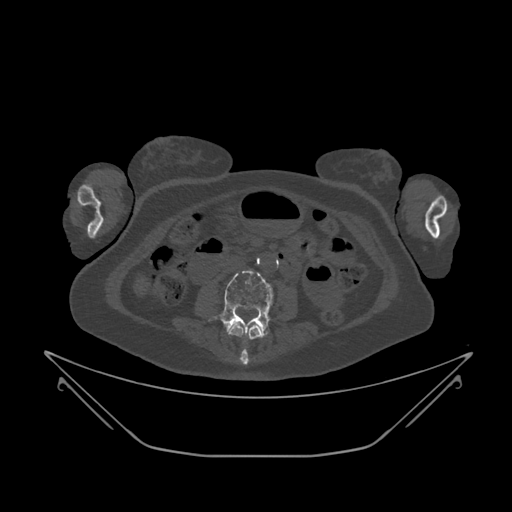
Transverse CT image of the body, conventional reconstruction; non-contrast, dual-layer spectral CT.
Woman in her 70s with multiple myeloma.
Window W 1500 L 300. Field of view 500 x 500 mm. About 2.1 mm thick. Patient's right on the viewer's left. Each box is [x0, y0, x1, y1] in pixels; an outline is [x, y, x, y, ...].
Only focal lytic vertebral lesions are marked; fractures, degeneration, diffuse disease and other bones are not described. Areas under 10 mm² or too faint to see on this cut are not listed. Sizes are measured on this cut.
Lumbar spine.
Vertebra: [209, 271, 272, 335].
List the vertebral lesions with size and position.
Focal osteolytic lesion, 21 x 14 mm, seen as 5 separate areas, of which the first was measured, [231, 273, 249, 289], [240, 292, 266, 305], [227, 286, 234, 301], [251, 273, 260, 285] and [254, 286, 259, 293].
Summary: one focal osteolytic lesion.